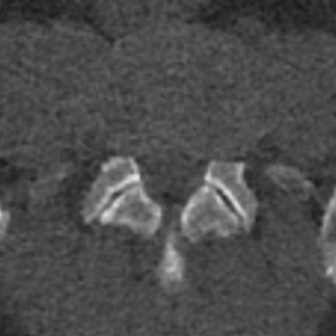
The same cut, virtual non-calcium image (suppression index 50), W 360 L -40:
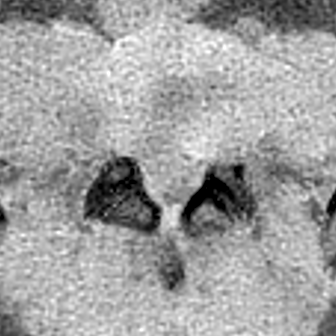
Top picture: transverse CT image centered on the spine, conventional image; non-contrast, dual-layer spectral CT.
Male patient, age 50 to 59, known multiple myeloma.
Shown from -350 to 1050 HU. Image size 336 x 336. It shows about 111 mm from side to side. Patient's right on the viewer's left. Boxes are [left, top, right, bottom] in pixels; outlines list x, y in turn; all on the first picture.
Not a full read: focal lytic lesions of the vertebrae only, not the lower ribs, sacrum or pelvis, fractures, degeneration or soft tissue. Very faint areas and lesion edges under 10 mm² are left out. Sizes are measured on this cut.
Region: lumbar spine.
The slice cuts parts of L4 and L5.
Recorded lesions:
No lytic lesion was outlined on this cut.